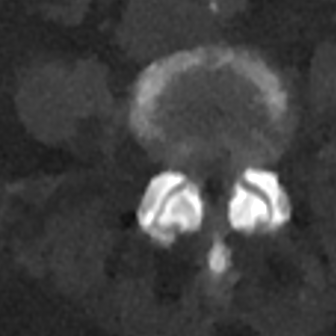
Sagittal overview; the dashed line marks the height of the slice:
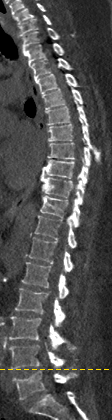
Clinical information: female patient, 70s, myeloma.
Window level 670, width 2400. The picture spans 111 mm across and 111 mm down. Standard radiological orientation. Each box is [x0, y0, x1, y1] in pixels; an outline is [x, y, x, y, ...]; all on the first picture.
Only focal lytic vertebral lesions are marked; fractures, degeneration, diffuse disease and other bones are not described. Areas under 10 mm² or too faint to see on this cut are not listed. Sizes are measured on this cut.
First image: transverse CT image centered on the spine, virtual monoenergetic reconstruction at 40 keV; low-dose, no contrast.
Levels in the slice: L4 and L5.
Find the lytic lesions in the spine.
No lytic lesion is recorded on this cut.